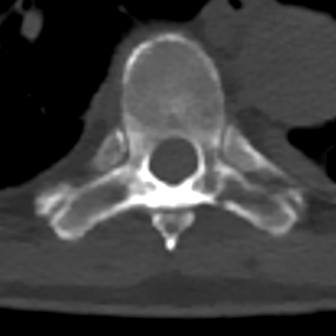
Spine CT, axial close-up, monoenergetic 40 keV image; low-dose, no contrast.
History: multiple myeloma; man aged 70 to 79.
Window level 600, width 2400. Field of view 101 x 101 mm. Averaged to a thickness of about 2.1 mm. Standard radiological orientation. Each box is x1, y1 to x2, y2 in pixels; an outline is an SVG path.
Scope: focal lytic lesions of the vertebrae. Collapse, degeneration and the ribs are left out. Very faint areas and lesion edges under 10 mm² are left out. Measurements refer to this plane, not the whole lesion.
Region: thoracic spine.
The vertebra's cross-section is at x1=51 y1=35 x2=295 y2=239.
Spine lesions on this image:
No lytic lesion is recorded on this cut.